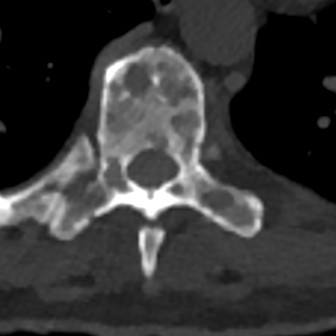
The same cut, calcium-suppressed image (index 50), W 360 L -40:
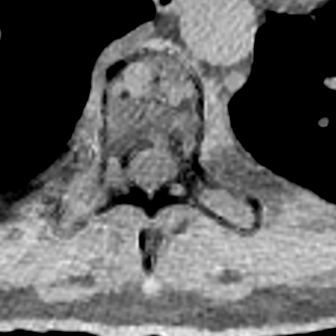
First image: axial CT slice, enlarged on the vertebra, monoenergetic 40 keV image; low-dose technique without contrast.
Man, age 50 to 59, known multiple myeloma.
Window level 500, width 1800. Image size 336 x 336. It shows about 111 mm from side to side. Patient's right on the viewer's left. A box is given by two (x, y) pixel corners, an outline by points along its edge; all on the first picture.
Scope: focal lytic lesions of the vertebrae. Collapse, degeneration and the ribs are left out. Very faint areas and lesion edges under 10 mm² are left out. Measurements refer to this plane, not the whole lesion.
Region: thoracic spine.
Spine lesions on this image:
Focal lytic lesion, 1.4 x 1.0 cm, outline (134, 63) (147, 67) (149, 85) (137, 97) (133, 96) (127, 88) (121, 89) (116, 95) (110, 87) (114, 83) (120, 85) (124, 81) (127, 70). 1.2 x 0.8 cm focal lytic lesion, seen as 3 separate areas, of which the first was measured, outline (165, 77) (172, 80) (176, 86) (187, 86) (194, 96) (182, 97) (176, 105) (172, 105) (171, 99) (163, 93) (163, 78), (172, 111)-(197, 129) and (186, 135)-(194, 152).
Total: two focal lytic lesions. Largest: 1.4 x 1.0 cm.